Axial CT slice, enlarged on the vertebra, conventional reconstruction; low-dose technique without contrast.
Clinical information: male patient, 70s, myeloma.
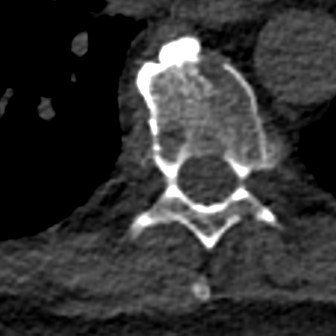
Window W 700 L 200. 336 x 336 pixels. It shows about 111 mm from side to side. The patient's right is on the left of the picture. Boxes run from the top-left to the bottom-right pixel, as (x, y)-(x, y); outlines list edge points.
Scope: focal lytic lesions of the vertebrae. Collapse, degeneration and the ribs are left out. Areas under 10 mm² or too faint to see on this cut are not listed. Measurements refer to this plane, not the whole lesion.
Region: thoracic spine.
The vertebra's cross-section is at (131, 38)-(274, 246).
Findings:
1.3 x 0.9 cm focal lytic lesion, at (159, 120)-(185, 160); mean about 50 HU.
2.6 x 0.8 cm focal lytic lesion, outline (202, 61) (213, 61) (219, 64) (226, 78) (233, 80) (244, 89) (244, 94) (250, 101) (249, 122) (246, 122) (241, 114) (231, 110) (231, 106) (239, 103) (239, 98) (231, 92) (227, 79) (223, 78) (218, 84) (213, 83) (201, 74) (198, 65); mean about 40 HU.